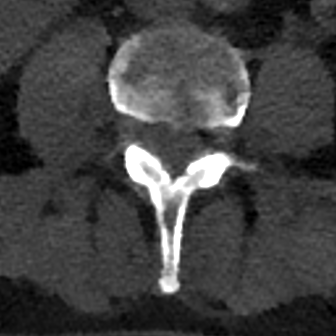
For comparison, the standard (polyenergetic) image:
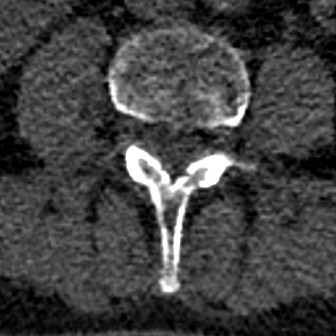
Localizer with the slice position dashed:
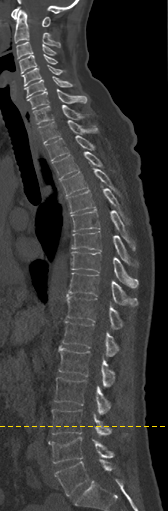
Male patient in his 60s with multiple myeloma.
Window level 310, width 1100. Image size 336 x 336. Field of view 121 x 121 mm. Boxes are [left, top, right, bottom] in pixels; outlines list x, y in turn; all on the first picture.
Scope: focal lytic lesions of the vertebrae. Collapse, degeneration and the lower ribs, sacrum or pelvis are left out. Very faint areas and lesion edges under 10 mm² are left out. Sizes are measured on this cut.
First image: transverse CT image centered on the spine, 40 keV virtual monoenergetic image; unenhanced low-dose dual-energy scan.
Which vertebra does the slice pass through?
Level: L3.
Vertebra: [109, 27, 250, 291].
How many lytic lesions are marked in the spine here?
Two osteolytic lesions.
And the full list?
- Osteolytic lesion, 7 x 3 mm, at [164, 210, 173, 229].
- Osteolytic lesion, 6 x 3 mm, at [227, 85, 236, 102].